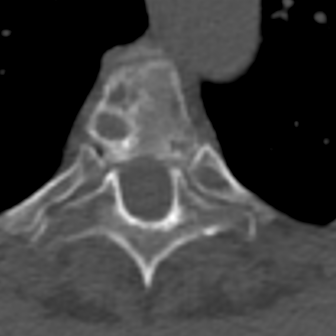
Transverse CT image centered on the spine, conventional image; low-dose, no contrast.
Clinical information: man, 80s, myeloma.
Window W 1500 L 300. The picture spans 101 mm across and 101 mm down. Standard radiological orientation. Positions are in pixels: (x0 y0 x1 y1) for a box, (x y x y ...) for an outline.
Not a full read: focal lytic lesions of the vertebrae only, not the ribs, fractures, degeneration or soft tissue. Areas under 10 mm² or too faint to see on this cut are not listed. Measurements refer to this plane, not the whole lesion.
Region: thoracic spine.
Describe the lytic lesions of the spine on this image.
10 x 7 mm focal lytic lesion, at (96 114 124 136). Focal lytic lesion, 5 x 3 mm, at (109 88 124 100).
Summary: two focal lytic lesions. The largest measures 10 x 7 mm.